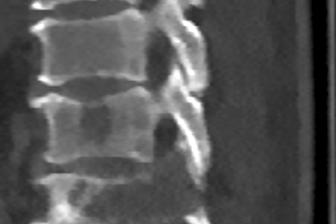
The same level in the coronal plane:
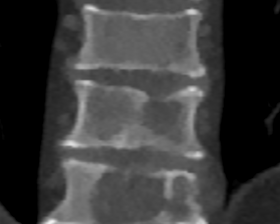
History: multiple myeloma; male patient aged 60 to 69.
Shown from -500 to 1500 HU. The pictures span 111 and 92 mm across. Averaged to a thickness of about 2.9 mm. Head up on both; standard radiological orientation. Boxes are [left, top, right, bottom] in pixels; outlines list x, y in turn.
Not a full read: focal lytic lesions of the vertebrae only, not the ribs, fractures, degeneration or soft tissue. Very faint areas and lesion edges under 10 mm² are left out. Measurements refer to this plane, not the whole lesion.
Two enlarged CT reformats of a vertebra, sagittal then coronal, 40 keV virtual monoenergetic image; non-contrast, dual-layer spectral CT.
The pictures show the thoracic spine.
Centered on T10. Also in view: T8, T9 and T11.
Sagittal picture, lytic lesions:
Lytic lesion, 14 by 11 mm, at [78, 105, 111, 145]. Partly visible lytic lesion, seen as 2 separate areas, [85, 181, 151, 223] and [71, 183, 86, 205].
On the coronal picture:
18 by 13 mm lytic lesion, at [141, 100, 182, 144]. Partly visible lytic lesion, outline [115, 172, 126, 179, 142, 175, 161, 180, 163, 197, 168, 200, 177, 194, 176, 177, 183, 177, 184, 202, 189, 211, 175, 216, 162, 210, 144, 221, 96, 223, 90, 199, 102, 175].
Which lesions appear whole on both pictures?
The lesion at [78, 105, 111, 145] (sagittal) is the one at [141, 100, 182, 144] (coronal): 11 mm front to back, 14 mm side to side, 15 mm tall.